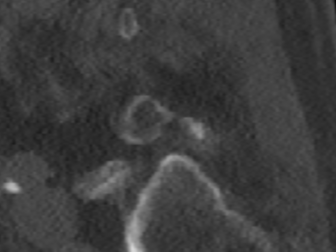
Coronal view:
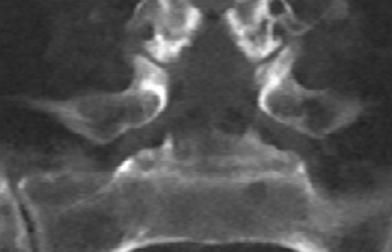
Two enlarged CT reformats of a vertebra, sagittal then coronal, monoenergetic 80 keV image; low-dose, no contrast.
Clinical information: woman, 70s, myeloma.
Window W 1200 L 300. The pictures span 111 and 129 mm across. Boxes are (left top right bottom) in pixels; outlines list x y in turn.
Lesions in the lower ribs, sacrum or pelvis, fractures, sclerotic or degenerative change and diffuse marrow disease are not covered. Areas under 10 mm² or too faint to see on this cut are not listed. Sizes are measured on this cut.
The pictures show the lumbar spine.
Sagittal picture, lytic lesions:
- Focal osteolytic lesion, 13 by 8 mm, outline (144 101 153 103 154 110 159 114 159 121 155 122 143 135 134 136 131 134 134 113).
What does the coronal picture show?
- Focal osteolytic lesion, 4 by 3 mm, at (272 1 281 12).
- Focal osteolytic lesion, 11 by 7 mm, outline (310 99 319 101 325 107 325 126 317 131 312 130 305 122 303 102).
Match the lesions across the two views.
Sagittal (131 101 159 136) matches coronal (303 99 325 131); AP 9 mm, transverse 7 mm, craniocaudal 12 mm.